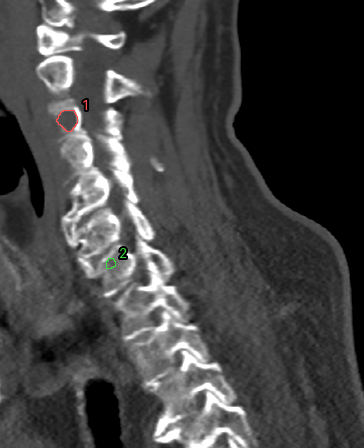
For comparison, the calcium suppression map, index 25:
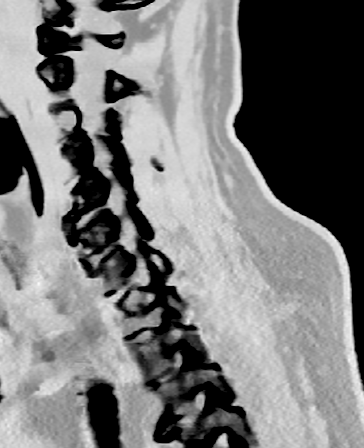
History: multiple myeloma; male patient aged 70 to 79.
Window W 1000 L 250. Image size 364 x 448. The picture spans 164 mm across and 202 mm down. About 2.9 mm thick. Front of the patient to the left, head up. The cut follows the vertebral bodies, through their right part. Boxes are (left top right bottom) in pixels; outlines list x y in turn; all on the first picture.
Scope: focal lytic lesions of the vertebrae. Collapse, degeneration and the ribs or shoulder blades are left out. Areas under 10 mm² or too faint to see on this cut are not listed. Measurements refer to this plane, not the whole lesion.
Top picture: spine CT, sagittal reformat, standard (polyenergetic) image; non-contrast, dual-layer spectral CT.
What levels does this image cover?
Vertebrae in view: C1 to T4.
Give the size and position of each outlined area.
1. Osteolytic lesion, 0.9 x 0.8 cm, at (57 111 76 130); about 50 HU inside.
2. Osteolytic lesion, 0.4 x 0.3 cm, at (107 259 114 267).